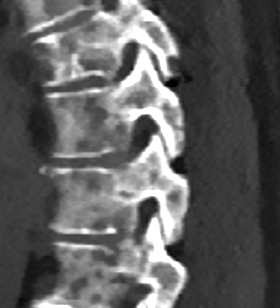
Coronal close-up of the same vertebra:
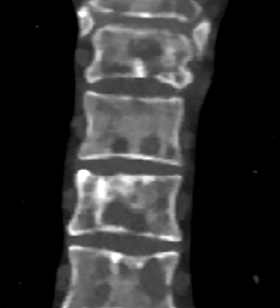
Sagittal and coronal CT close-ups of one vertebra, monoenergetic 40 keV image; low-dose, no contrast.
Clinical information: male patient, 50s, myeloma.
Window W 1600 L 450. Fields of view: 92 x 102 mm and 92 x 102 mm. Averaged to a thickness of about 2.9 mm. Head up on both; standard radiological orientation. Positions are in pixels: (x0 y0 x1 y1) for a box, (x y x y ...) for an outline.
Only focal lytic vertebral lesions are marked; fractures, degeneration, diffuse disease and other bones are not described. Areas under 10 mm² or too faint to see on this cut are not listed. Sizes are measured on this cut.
Region: thoracic spine.
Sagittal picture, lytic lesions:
Lytic lesion, 1.0 x 0.3 cm, at (81 59 109 69).
Lytic lesion, 1.8 x 0.9 cm, outline (87 98 93 98 95 105 106 111 106 118 98 127 98 131 106 133 107 137 100 143 99 151 77 151 78 140 97 141 102 137 92 135 87 131 92 120 91 115 84 112).
Lytic lesion, 0.9 x 0.4 cm, at (92 251 115 266).
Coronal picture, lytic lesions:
Lytic lesion, partly visible, at (174 0 193 16).
Lytic lesion, 1.0 x 0.5 cm, at (101 61 130 76).
Lytic lesion, 1.8 x 1.0 cm, outline (132 38 145 38 159 45 161 51 154 59 163 66 177 67 177 70 159 71 154 76 150 76 145 61 128 53 128 44).
Lytic lesion, 0.8 x 0.6 cm, seen as 3 separate areas, of which the first was measured, (140 132 160 153), (110 138 127 153) and (166 147 174 158).
Lytic lesion, 1.6 x 1.0 cm, seen as 2 separate areas, of which the first was measured, (104 195 148 231) and (84 210 92 227).
Lytic lesion, 1.5 x 1.0 cm, seen as 3 separate areas, of which the first was measured, (135 258 168 301), (87 282 109 306) and (95 260 109 277).
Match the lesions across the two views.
Sagittal (81 59 109 69) matches coronal (128 38 177 76); AP 9 mm, transverse 16 mm, craniocaudal 13 mm.